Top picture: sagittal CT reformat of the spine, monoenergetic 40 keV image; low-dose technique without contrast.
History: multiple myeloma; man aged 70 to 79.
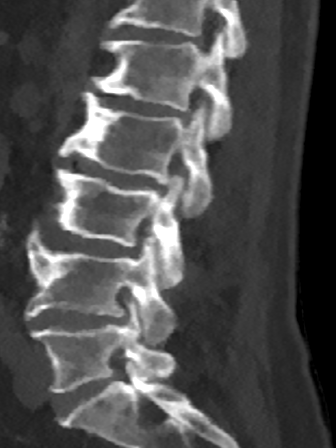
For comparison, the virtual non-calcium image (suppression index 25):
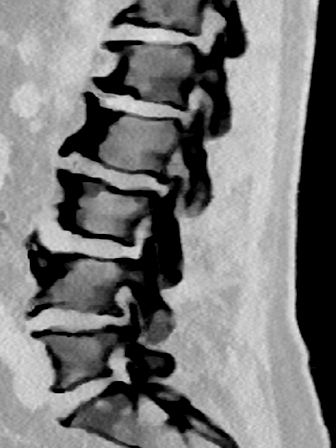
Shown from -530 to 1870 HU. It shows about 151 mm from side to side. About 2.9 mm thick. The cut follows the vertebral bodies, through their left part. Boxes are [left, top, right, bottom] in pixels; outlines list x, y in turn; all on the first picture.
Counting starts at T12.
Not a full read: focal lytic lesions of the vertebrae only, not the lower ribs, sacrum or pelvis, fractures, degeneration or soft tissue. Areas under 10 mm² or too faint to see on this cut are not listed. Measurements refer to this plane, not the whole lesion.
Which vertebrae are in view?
Vertebrae in view: T12 to L5.
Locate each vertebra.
T12: [109, 0, 246, 57]; L1: [93, 33, 231, 137]; L2: [59, 92, 211, 215]; L3: [56, 169, 183, 288]; L4: [26, 228, 175, 341]; L5: [30, 303, 175, 392]
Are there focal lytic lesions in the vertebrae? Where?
Focal osteolytic lesion, 1.0 x 0.8 cm, at [93, 192, 113, 209].